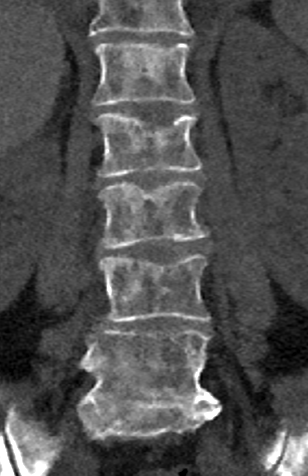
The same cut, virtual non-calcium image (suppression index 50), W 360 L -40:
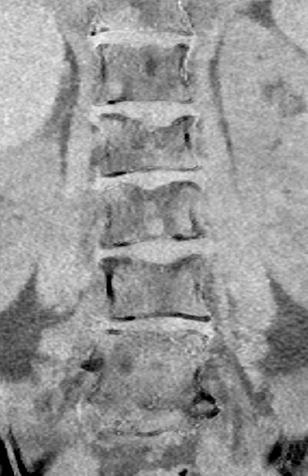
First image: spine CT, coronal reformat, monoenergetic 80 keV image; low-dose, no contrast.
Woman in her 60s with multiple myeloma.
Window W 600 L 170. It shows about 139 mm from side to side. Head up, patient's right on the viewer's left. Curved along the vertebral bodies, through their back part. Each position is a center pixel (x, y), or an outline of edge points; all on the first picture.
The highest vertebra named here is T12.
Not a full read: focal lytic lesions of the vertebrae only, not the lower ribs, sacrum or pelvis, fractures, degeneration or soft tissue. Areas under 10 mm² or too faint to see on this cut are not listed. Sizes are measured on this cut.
Vertebrae in view: T12 to L5.
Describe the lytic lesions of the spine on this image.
Focal lytic lesion, 7 x 5 mm, at center (103, 20). Focal lytic lesion, 12 x 10 mm, at center (129, 14). Focal lytic lesion, 7 x 5 mm, at center (115, 87). Focal lytic lesion, 17 x 8 mm, seen as 3 separate areas, of which the first was measured, center (181, 208), outline (146, 201) (151, 201) (156, 206) (151, 217) (155, 220) (162, 221) (162, 233) (160, 234) (150, 233) (152, 222) (148, 220) (148, 212) (144, 207) (144, 202) and center (115, 223). 12 x 6 mm focal lytic lesion, at center (118, 279). 17 x 6 mm focal lytic lesion, at center (149, 292). Focal lytic lesion, 17 x 9 mm, outline (183, 270) (190, 274) (193, 289) (195, 291) (194, 293) (181, 285) (167, 286) (161, 284) (161, 275) (166, 276) (169, 280) (176, 280) (182, 277) (181, 271). Focal lytic lesion, 10 x 6 mm, at center (171, 355).
Total: eight focal lytic lesions.